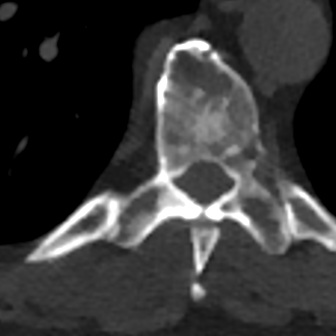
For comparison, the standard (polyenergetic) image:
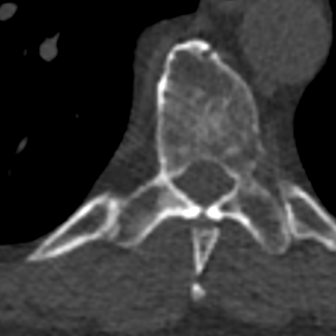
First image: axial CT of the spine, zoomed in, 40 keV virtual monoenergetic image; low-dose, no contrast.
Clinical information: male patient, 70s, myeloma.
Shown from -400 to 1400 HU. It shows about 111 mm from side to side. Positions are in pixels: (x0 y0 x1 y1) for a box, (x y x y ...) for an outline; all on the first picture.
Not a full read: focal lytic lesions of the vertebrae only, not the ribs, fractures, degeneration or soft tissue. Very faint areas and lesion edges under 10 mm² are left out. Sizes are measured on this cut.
The slice lies in the thoracic spine.
Findings:
- 21 x 11 mm osteolytic lesion, outline (183 50 201 62 209 62 219 74 224 74 230 80 231 86 221 93 209 93 195 85 181 85 173 81 170 78 173 63 176 54).
- 5 x 4 mm osteolytic lesion, at (208 143 222 156).
- 12 x 6 mm osteolytic lesion, outline (253 140 257 148 257 155 254 158 241 159 231 165 226 163 227 157 236 156).